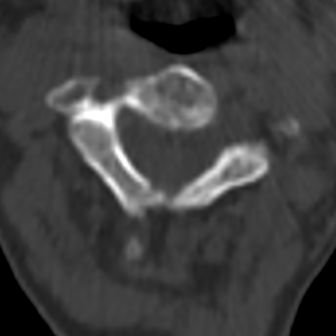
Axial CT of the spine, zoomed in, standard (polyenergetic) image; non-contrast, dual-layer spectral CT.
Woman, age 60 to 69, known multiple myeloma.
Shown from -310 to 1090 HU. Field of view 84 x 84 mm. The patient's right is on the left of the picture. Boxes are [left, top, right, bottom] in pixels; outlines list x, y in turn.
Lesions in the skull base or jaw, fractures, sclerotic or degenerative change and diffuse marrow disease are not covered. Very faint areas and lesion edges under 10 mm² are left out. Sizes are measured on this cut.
The slice passes through C2.
Vertebra: [45, 65, 297, 255].
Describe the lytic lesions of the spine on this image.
No lytic lesion was outlined on this cut.